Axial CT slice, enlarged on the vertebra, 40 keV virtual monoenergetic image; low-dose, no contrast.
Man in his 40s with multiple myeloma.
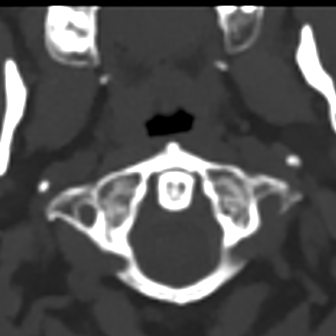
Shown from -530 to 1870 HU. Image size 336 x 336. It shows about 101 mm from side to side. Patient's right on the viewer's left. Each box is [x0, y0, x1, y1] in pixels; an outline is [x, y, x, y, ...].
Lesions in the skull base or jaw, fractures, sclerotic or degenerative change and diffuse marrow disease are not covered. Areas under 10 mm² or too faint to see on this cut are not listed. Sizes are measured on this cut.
Levels in the slice: C1 and C2.
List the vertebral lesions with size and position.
No lytic lesion was outlined on this cut.